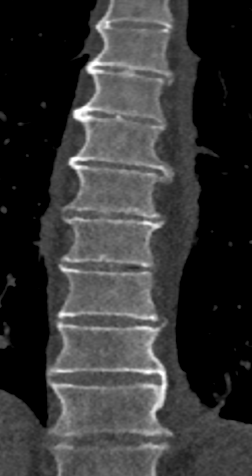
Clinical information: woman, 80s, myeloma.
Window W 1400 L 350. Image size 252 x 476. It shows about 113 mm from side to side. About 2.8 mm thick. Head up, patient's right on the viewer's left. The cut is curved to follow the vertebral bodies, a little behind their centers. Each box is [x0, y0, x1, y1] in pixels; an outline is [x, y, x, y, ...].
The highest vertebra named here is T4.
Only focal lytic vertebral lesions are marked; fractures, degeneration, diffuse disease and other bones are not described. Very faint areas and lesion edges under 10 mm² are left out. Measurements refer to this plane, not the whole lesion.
Coronal CT reformat of the spine, conventional image; unenhanced low-dose dual-energy scan.
Vertebrae in view: T4 to L1.
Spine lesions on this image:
No focal lytic lesion is marked on this image.